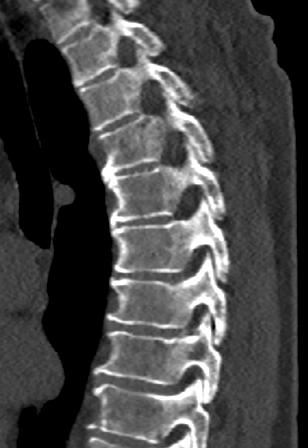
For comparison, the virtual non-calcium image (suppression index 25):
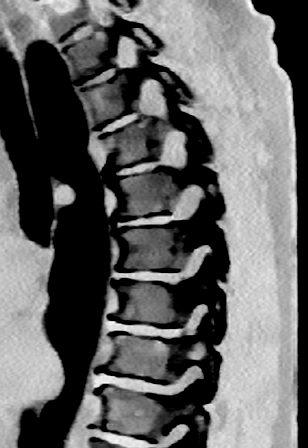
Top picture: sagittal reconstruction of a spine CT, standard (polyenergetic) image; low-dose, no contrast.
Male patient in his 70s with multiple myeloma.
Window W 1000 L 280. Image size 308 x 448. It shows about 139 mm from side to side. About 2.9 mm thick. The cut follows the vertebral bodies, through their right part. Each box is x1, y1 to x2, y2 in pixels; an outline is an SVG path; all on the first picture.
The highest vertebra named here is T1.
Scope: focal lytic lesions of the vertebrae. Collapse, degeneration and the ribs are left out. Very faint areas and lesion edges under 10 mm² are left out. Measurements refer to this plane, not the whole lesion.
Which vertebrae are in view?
Vertebrae in view: T1 to T10.
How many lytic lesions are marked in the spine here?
One osteolytic lesion.
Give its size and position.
- Partly shown osteolytic lesion, at x1=52 y1=0 x2=71 y2=12.